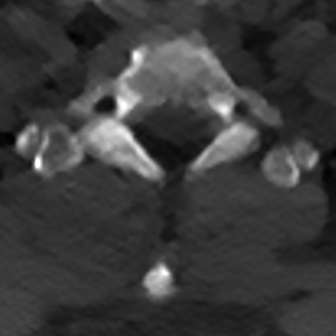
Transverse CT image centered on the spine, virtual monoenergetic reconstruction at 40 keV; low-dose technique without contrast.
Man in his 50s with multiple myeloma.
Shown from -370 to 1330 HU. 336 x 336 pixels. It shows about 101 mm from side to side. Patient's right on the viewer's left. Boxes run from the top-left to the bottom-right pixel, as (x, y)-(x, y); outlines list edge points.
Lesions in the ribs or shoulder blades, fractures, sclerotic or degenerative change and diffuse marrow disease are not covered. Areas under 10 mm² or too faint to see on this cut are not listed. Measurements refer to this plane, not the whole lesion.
Cervical and thoracic spine.
Vertebra: (71, 44)-(279, 180).
Recorded lesions:
No lytic lesion was outlined on this cut.